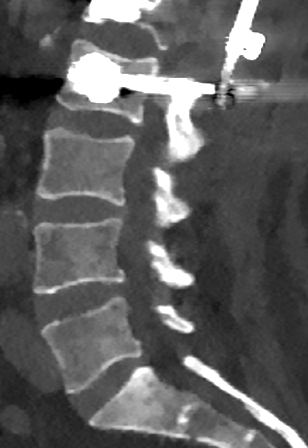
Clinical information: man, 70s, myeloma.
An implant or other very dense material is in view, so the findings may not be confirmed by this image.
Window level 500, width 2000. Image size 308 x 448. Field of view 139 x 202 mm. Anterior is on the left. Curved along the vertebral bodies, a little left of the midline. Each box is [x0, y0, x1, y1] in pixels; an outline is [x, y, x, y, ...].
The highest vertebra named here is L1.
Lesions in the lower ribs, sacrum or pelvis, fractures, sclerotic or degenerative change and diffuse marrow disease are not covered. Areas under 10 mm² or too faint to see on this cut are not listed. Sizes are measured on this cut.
Spine CT, sagittal reformat, virtual monoenergetic reconstruction at 40 keV; non-contrast, dual-layer spectral CT.
Vertebrae in view: L1 to L5.
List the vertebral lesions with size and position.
No lytic lesion is recorded on this cut.